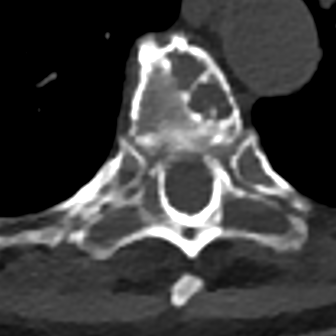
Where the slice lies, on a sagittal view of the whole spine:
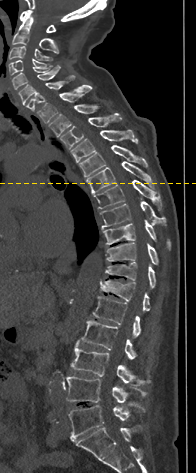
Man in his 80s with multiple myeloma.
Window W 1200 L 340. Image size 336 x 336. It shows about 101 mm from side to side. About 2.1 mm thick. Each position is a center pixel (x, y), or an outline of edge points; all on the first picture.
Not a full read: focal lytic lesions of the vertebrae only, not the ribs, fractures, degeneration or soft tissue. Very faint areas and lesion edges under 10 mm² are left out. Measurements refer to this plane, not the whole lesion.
Top picture: spine CT, axial close-up, 40 keV virtual monoenergetic image; non-contrast, dual-layer spectral CT.
Levels in the slice: T6 and T7.
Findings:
13 mm focal lytic lesion, in 2 parts (size of the first), outline (199, 84) (219, 86) (232, 108) (225, 118) (219, 119) (214, 109) (207, 117) (189, 106) (191, 95) and outline (171, 51) (189, 55) (205, 68) (189, 89) (179, 89) (177, 78) (171, 74) (171, 62) (168, 59) (168, 53). 20 mm focal lytic lesion, outline (231, 198) (281, 212) (287, 222) (287, 228) (281, 233) (256, 233) (248, 229) (225, 226) (223, 207).
In all, two focal lytic lesions on this image. Largest: 20 mm.